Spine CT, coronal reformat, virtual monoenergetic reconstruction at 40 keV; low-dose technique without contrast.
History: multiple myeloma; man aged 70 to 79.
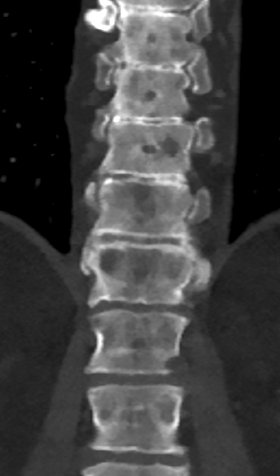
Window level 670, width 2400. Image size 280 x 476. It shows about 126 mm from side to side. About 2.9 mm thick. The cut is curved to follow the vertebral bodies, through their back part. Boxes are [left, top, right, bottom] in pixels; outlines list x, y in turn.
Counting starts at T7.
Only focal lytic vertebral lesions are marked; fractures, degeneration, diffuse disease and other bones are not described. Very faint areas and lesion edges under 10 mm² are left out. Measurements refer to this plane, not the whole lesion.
Vertebrae in view: T7 to L3.
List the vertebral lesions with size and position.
9 by 7 mm focal lytic lesion, at [163, 138, 178, 156]. Focal lytic lesion, 10 by 8 mm, at [131, 185, 153, 201]. Focal lytic lesion, 11 by 8 mm, at [99, 250, 118, 271]. Focal lytic lesion, 7 by 5 mm, at [166, 357, 178, 368].
In all, four focal lytic lesions on this image.